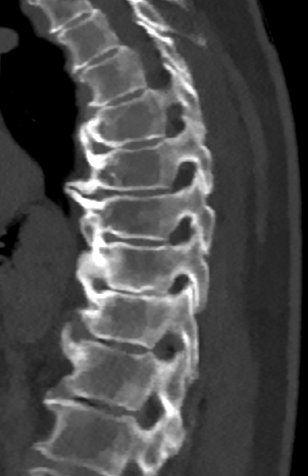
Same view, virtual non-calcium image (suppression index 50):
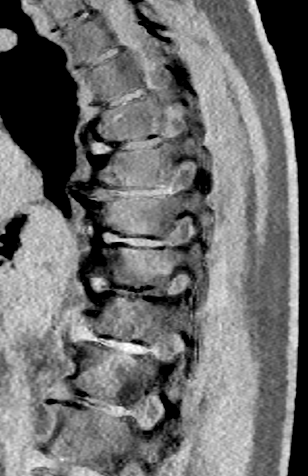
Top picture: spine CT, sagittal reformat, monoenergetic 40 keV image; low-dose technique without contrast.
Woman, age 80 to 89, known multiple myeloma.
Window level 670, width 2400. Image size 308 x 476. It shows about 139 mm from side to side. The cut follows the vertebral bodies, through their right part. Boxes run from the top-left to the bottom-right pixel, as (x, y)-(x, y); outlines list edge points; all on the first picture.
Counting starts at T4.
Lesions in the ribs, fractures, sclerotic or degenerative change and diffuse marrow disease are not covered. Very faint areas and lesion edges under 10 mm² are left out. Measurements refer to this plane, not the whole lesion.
Levels shown: T4 to L2.
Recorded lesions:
- Focal osteolytic lesion, 8 by 5 mm, at (55, 8)-(71, 19).